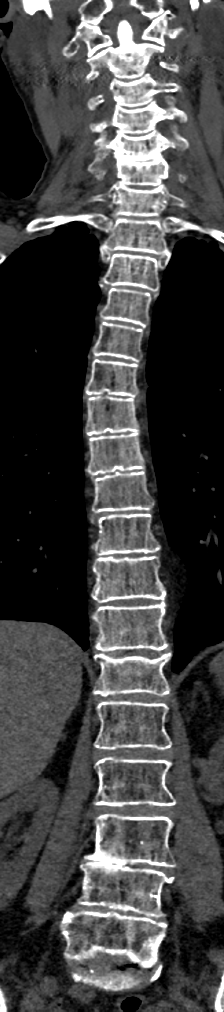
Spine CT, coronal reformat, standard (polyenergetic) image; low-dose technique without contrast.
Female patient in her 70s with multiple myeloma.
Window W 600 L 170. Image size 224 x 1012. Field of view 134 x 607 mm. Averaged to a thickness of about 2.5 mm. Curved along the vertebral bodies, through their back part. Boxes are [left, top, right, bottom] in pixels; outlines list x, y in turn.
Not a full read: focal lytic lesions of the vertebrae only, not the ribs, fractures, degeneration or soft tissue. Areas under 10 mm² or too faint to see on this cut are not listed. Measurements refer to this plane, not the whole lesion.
Levels shown: C1 to L5.
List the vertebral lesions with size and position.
Focal osteolytic lesion, 5 x 3 mm, at [94, 38, 101, 43]. Focal osteolytic lesion, 15 x 5 mm, at [99, 328, 110, 351]. Focal osteolytic lesion, 7 x 5 mm, at [95, 370, 102, 381]. 11 x 5 mm focal osteolytic lesion, at [106, 404, 114, 421]. 4 x 4 mm focal osteolytic lesion, at [96, 502, 102, 508]. 11 x 5 mm focal osteolytic lesion, at [105, 709, 112, 726]. 10 x 5 mm focal osteolytic lesion, at [154, 714, 161, 729]. Focal osteolytic lesion, 8 x 4 mm, in 2 parts (size of the first), [104, 773, 110, 785] and [105, 789, 110, 795]. Focal osteolytic lesion, 6 x 3 mm, at [139, 789, 144, 798]. 6 x 4 mm focal osteolytic lesion, at [163, 795, 171, 801]. Focal osteolytic lesion, 8 x 5 mm, at [106, 825, 114, 837]. 20 x 10 mm focal osteolytic lesion, at [124, 821, 140, 852]. 6 x 4 mm focal osteolytic lesion, at [120, 881, 127, 887]. 8 x 6 mm focal osteolytic lesion, at [111, 924, 123, 933]. Focal osteolytic lesion, 12 x 7 mm, at [132, 932, 146, 951].
In all, 15 focal osteolytic lesions on this image. The largest measures 20 x 10 mm.